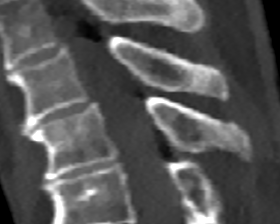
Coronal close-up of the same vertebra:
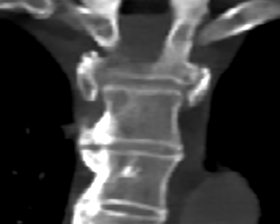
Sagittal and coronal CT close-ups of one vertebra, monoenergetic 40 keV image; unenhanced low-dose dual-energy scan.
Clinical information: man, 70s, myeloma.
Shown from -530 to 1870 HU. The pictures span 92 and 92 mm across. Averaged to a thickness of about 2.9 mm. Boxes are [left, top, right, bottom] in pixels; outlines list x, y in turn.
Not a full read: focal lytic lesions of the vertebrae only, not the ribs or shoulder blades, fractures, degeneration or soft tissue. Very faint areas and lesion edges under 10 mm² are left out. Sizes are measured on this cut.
The pictures show the thoracic spine.
The pictures are centered on T3. Also in view: T1, T2, T4 and T5.
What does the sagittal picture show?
No lytic lesion was outlined on this cut.
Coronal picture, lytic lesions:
No lytic lesion was outlined on this cut.